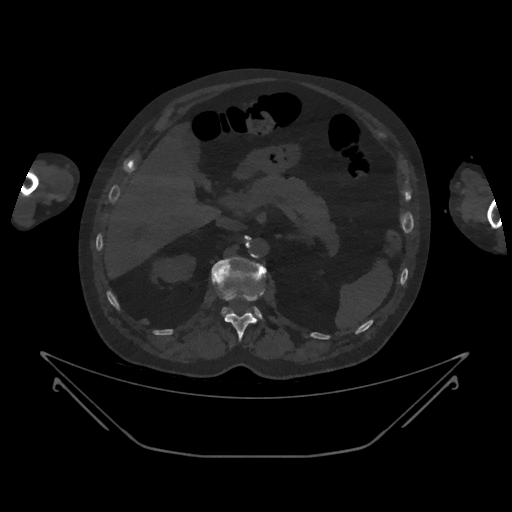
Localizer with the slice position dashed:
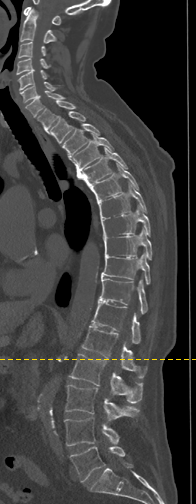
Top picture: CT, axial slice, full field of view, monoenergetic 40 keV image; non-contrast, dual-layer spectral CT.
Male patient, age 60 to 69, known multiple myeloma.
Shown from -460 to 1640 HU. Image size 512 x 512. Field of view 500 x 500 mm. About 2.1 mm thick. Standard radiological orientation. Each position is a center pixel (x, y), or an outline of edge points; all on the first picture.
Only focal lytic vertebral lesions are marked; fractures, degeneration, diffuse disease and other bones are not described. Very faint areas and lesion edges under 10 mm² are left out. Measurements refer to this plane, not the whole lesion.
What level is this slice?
Levels in the slice: L1 and L2.
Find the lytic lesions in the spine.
No lytic lesion is recorded on this cut.